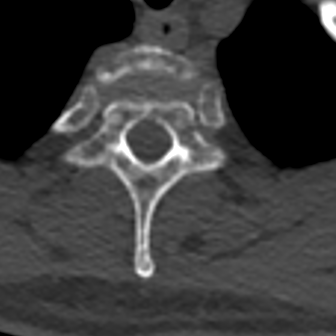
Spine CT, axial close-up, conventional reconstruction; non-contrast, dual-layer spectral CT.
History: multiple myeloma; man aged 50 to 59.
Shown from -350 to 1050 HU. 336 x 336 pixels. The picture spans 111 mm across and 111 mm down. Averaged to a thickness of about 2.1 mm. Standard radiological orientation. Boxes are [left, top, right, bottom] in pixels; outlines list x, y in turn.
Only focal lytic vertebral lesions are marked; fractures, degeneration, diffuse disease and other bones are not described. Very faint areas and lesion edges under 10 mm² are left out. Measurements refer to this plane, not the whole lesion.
Region: thoracic spine.
The vertebra's cross-section is at [64, 99, 226, 276].
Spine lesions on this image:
5 mm focal osteolytic lesion, at [165, 111, 175, 124].
In all, one focal osteolytic lesion on this image.